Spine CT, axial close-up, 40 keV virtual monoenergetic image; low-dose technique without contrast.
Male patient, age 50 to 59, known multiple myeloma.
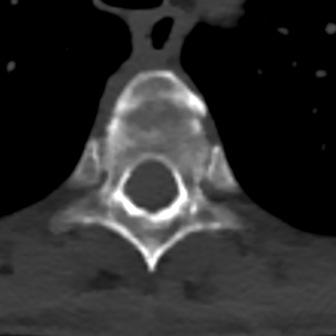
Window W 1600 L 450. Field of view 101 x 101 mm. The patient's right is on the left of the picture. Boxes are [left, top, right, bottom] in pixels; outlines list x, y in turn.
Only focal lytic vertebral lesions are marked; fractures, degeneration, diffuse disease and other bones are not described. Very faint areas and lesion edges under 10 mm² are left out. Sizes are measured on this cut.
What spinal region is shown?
Thoracic spine.
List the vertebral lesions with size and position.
No lytic lesion was outlined on this cut.